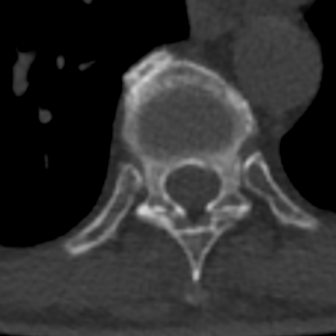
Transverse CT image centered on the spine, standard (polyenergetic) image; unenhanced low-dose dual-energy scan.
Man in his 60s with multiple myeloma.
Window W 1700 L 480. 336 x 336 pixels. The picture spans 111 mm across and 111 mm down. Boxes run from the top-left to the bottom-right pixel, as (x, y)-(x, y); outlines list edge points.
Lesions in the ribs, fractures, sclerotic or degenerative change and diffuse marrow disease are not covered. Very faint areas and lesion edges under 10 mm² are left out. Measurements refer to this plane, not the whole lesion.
Thoracic spine.
The vertebra's cross-section is at (125, 52)-(254, 217).
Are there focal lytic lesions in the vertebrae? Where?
No focal lytic lesion is marked on this image.